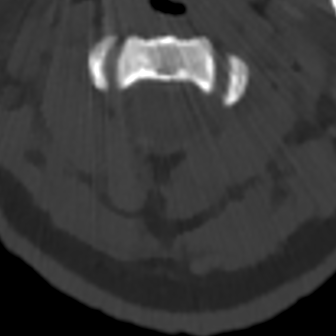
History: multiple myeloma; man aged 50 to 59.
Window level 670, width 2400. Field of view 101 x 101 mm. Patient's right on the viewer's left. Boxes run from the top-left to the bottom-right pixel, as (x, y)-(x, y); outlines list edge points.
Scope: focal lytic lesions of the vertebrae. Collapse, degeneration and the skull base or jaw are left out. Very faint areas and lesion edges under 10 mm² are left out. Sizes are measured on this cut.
Axial CT slice, enlarged on the vertebra, virtual monoenergetic reconstruction at 40 keV; low-dose, no contrast.
The slice cuts parts of C1 and C2.
Recorded lesions:
No lytic lesion is recorded on this cut.